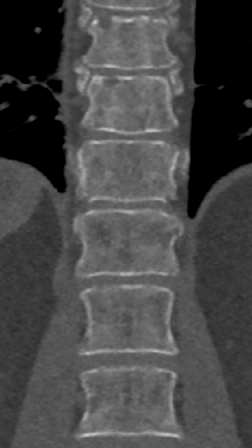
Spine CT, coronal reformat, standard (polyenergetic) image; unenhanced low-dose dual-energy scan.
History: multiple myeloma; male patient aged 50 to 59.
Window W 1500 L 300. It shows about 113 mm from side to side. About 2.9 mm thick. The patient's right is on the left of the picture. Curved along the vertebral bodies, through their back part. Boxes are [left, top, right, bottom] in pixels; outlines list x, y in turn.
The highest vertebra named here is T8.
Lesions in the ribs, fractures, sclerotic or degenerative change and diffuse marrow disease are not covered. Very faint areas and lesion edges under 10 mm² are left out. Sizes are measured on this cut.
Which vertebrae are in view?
Vertebrae in view: T8 to L2.
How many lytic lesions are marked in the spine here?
Nine focal lytic lesions.
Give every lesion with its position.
- 7 x 6 mm focal lytic lesion, at [99, 16, 111, 28].
- 7 x 4 mm focal lytic lesion, at [103, 78, 117, 86].
- 5 x 3 mm focal lytic lesion, at [160, 112, 167, 122].
- 5 x 4 mm focal lytic lesion, at [92, 158, 101, 166].
- 14 x 9 mm focal lytic lesion, outline [93, 220, 101, 220, 102, 226, 109, 231, 110, 241, 108, 246, 99, 239, 95, 239, 88, 234, 90, 224].
- 9 x 6 mm focal lytic lesion, at [117, 248, 132, 267].
- 12 x 8 mm focal lytic lesion, outline [155, 223, 162, 224, 162, 229, 165, 232, 172, 232, 171, 237, 167, 241, 167, 247, 165, 248, 156, 237, 147, 234].
- 5 x 3 mm focal lytic lesion, at [90, 398, 97, 409].
- 8 x 4 mm focal lytic lesion, at [123, 378, 131, 395].